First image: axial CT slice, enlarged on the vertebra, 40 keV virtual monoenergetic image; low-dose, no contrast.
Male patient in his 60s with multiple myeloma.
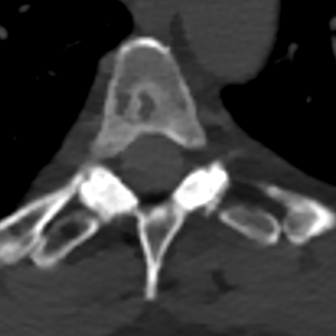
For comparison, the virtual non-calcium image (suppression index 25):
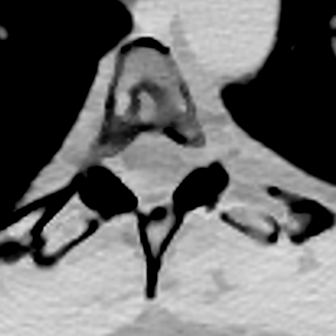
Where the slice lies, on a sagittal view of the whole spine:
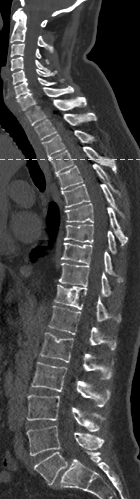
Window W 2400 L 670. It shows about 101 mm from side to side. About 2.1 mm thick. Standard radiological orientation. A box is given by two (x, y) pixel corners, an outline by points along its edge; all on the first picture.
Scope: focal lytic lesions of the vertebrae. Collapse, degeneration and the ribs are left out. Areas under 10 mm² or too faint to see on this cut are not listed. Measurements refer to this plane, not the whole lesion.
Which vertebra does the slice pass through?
The slice cuts parts of T4 and T5.
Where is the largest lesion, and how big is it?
8 by 5 mm osteolytic lesion, at (138, 94)-(156, 121).
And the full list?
- 7 by 4 mm osteolytic lesion, at (116, 93)-(130, 114).
- 8 by 5 mm osteolytic lesion, at (138, 94)-(156, 121).